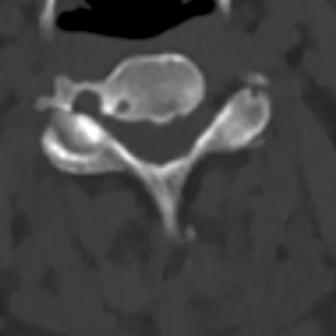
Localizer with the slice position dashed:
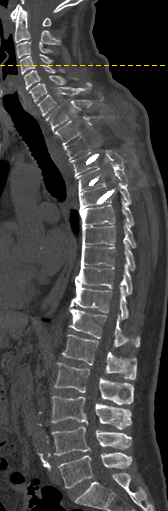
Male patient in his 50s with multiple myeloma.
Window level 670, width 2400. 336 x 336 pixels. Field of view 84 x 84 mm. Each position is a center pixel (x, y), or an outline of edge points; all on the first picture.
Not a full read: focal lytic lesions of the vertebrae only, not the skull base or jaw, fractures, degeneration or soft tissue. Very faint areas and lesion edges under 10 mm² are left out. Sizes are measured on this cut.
First image: spine CT, axial close-up, virtual monoenergetic reconstruction at 40 keV; non-contrast, dual-layer spectral CT.
Levels in the slice: C4 and C5.
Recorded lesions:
No lytic lesion was outlined on this cut.